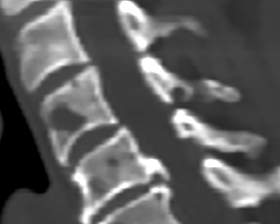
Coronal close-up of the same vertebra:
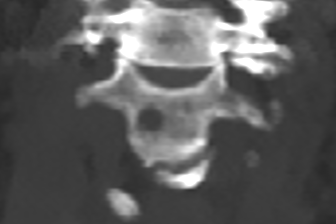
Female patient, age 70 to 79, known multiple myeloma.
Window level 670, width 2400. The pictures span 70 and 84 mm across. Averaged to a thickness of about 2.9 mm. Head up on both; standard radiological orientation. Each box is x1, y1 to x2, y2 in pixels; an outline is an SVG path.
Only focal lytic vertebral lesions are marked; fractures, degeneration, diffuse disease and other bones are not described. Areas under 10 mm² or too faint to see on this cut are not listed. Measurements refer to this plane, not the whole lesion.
Sagittal and coronal CT close-ups of one vertebra, monoenergetic 40 keV image; unenhanced low-dose dual-energy scan.
Cervical spine.
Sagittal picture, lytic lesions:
Lytic lesion, 0.9 x 0.6 cm, at x1=48 y1=103 x2=85 y2=132.
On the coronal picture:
Lytic lesion, 0.7 x 0.6 cm, at x1=138 y1=103 x2=164 y2=130.
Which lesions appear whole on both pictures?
The lesion at x1=48 y1=103 x2=85 y2=132 (sagittal) is the one at x1=138 y1=103 x2=164 y2=130 (coronal): 9 mm front to back, 7 mm side to side, 7 mm tall.